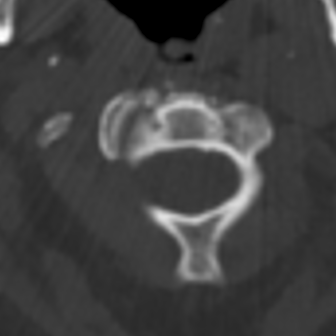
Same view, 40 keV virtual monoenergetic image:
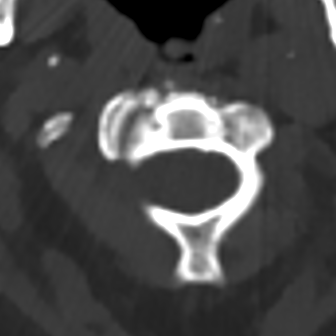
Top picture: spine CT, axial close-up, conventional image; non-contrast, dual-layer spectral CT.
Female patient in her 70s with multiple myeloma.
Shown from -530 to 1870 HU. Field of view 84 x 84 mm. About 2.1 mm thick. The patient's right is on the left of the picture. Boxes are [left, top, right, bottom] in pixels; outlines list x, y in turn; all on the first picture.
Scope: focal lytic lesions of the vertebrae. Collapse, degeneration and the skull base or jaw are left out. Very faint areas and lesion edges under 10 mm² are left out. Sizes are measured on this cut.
Levels in the slice: C1 and C2.
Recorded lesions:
No focal lytic lesion is marked on this image.